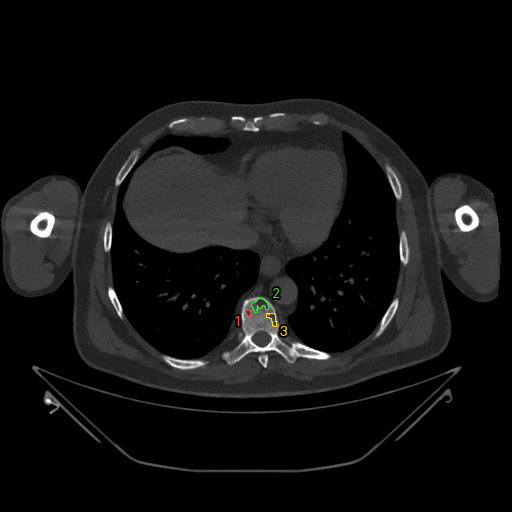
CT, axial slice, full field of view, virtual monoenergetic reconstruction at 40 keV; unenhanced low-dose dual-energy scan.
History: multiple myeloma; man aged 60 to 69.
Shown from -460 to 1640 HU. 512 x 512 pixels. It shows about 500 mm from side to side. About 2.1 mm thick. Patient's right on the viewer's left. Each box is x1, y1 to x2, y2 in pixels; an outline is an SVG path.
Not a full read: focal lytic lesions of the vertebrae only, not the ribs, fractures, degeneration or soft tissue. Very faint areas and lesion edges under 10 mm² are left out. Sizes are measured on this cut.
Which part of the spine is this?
Region: thoracic spine.
Vertebra: x1=226 y1=297 x2=296 y2=363.
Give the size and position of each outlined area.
1. 6 mm focal osteolytic lesion, at x1=246 y1=310 x2=250 y2=315.
2. 16 mm focal osteolytic lesion, at x1=252 y1=299 x2=267 y2=311.
3. 14 mm focal osteolytic lesion, at x1=267 y1=314 x2=275 y2=325.